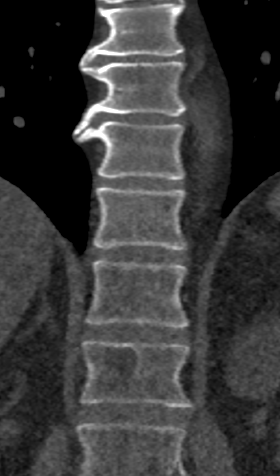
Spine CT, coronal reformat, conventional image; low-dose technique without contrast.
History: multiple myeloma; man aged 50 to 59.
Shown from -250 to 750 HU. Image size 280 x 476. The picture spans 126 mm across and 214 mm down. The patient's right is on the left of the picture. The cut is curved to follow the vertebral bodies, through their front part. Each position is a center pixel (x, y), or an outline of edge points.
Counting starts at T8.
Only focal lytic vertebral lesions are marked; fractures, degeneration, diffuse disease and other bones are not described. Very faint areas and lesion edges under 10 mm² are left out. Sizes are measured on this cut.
Vertebrae in view: T8 to L2.
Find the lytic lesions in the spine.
- Osteolytic lesion, 18 by 14 mm, at center (121, 365).
- Osteolytic lesion, partly visible, at center (153, 466).